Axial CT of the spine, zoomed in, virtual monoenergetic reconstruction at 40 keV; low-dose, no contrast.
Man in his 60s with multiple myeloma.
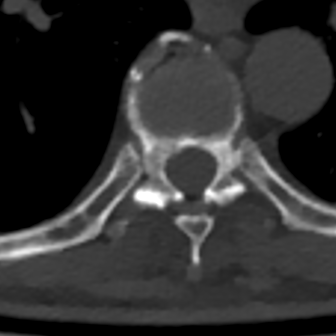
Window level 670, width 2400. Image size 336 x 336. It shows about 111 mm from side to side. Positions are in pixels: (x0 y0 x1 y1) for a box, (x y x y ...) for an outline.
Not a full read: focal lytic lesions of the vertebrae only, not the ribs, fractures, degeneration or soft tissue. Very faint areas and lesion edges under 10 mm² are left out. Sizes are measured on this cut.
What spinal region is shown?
The slice lies in the thoracic spine.
The slice cuts parts of T8 and T9.
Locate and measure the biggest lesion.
No lytic lesion was outlined on this cut.